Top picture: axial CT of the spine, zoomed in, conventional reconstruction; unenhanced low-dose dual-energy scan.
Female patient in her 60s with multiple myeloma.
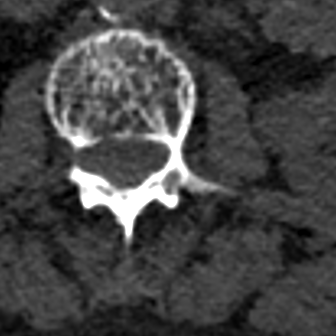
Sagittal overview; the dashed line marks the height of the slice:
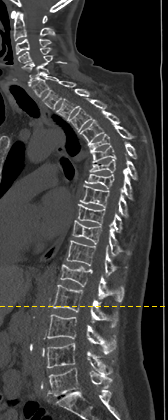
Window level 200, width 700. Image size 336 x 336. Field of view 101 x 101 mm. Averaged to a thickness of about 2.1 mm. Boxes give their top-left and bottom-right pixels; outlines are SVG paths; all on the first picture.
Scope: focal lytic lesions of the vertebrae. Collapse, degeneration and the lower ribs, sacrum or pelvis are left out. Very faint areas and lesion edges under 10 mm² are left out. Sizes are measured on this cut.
The slice passes through L2.
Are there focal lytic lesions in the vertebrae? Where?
Osteolytic lesion, 25 mm, in 4 parts (size of the first), outline M147 49H152L154 59L157 62H165L167 72L177 77V85L167 90L176 101L180 112V118L173 129L168 127L162 106L165 93L156 92L153 87L158 76L145 62Z, outline M134 111H137L147 124L144 132H137L133 126H124L106 136L94 135L93 129L99 122L108 121L113 124L124 114Z, x1=100 y1=88 x2=128 y2=113 and x1=67 y1=95 x2=82 y2=125.
Summary: one osteolytic lesion.